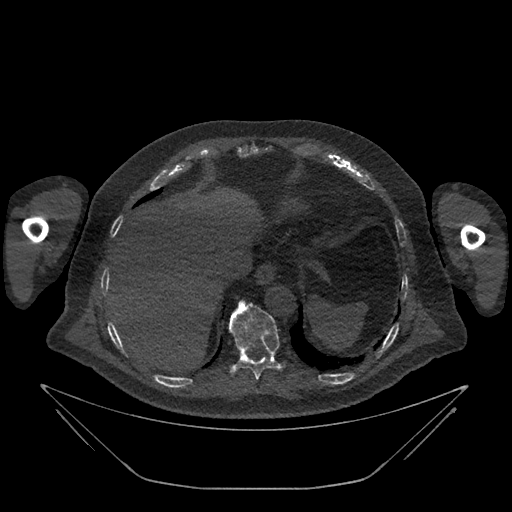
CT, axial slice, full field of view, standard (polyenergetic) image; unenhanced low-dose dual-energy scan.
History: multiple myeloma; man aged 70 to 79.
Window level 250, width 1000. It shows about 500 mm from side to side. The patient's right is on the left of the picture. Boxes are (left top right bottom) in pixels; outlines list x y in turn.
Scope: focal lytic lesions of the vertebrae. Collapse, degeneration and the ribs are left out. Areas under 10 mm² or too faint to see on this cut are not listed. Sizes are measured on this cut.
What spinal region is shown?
The slice lies in the thoracic spine.
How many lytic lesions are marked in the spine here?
Two osteolytic lesions.
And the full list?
- 13 mm osteolytic lesion, at (237 313 248 321).
- 16 mm osteolytic lesion, in 3 parts (size of the first), (264 334 276 350), (255 339 261 346) and (266 322 272 330).